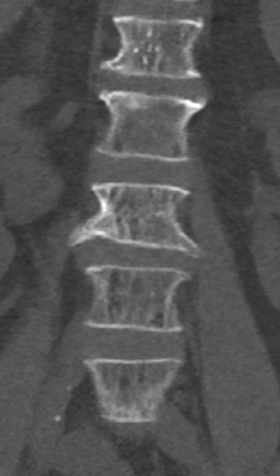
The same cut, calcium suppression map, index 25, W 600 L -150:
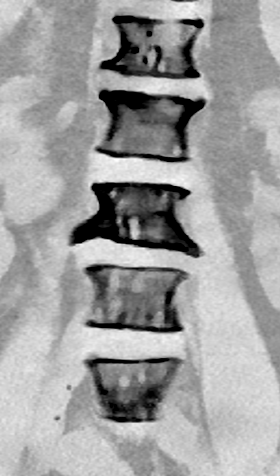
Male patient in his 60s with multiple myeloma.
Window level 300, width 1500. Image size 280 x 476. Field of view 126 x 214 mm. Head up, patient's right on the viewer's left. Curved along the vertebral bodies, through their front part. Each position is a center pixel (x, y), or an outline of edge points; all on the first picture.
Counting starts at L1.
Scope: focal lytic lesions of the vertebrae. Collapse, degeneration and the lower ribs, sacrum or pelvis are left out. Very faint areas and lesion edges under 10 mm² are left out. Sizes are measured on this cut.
Top picture: coronal reconstruction of a spine CT, standard (polyenergetic) image; low-dose technique without contrast.
Vertebrae in view: L1 to L5.
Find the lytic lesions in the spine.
10 x 5 mm focal lytic lesion, at center (133, 227). 6 x 4 mm focal lytic lesion, at center (98, 313). 15 x 6 mm focal lytic lesion, at center (113, 296). 6 x 5 mm focal lytic lesion, at center (137, 284). 6 x 4 mm focal lytic lesion, at center (156, 318). Focal lytic lesion, 7 x 5 mm, at center (124, 382).
Total: six focal lytic lesions. Largest: 15 x 6 mm.